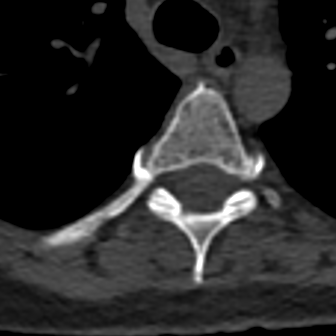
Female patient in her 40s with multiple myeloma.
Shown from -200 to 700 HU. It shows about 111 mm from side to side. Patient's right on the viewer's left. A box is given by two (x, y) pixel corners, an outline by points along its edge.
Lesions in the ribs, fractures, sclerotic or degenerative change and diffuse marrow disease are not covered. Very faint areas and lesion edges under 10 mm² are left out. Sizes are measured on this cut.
Spine CT, axial close-up, conventional reconstruction; low-dose technique without contrast.
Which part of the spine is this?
The slice lies in the thoracic spine.
The slice cuts parts of T5 and T6.
Vertebra: (149, 85)-(255, 279).
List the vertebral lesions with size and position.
Focal lytic lesion, 6 by 3 mm, at (220, 121)-(233, 136).